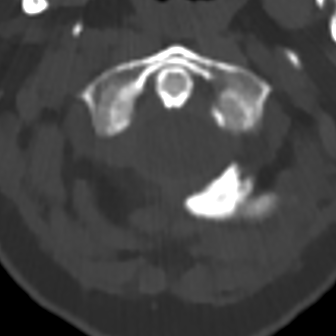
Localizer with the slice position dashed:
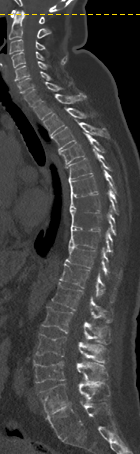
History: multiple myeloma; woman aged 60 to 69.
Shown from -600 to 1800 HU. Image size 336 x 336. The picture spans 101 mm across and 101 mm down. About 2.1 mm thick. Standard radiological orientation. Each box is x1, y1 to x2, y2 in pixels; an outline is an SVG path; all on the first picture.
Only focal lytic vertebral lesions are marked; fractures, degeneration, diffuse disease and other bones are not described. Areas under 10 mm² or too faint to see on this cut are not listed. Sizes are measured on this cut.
First image: transverse CT image centered on the spine, virtual monoenergetic reconstruction at 40 keV; unenhanced low-dose dual-energy scan.
Levels in the slice: C1 and C2.
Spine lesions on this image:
No lytic lesion was outlined on this cut.